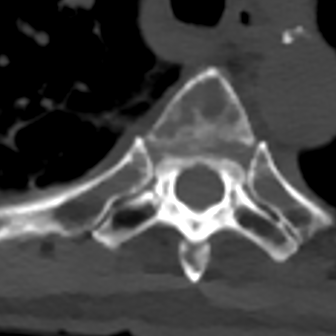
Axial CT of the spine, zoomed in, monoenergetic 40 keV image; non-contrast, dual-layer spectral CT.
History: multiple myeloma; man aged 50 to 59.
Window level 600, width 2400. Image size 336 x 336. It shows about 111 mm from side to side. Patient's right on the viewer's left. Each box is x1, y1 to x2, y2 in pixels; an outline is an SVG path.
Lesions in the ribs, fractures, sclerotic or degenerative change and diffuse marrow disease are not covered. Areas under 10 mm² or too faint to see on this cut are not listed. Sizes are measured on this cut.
The slice lies in the thoracic spine.
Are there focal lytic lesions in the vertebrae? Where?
Focal lytic lesion, 2.6 x 1.2 cm, outline M213 79L218 82L224 94V107L221 111L214 117H205L198 107L194 106L191 123L177 126L172 134L159 136V130L167 122L175 123L181 117L182 99L197 84H204Z.
Summary: one focal lytic lesion.